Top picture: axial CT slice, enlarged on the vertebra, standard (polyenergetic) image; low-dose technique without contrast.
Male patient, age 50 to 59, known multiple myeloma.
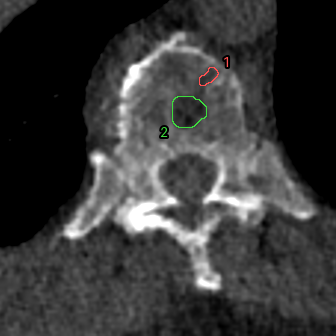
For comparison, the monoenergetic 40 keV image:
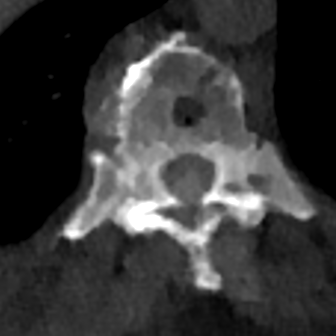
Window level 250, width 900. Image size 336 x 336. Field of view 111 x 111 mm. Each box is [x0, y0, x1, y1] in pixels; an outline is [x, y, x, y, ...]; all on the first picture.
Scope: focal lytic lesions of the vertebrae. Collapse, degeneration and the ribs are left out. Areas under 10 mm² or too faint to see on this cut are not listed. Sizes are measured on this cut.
Region: thoracic spine.
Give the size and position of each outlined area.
1. Osteolytic lesion, 7 x 3 mm, at [200, 68, 217, 84].
2. Osteolytic lesion, 12 x 10 mm, at [173, 97, 205, 126]; about -50 HU inside.